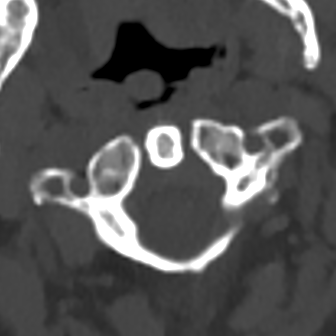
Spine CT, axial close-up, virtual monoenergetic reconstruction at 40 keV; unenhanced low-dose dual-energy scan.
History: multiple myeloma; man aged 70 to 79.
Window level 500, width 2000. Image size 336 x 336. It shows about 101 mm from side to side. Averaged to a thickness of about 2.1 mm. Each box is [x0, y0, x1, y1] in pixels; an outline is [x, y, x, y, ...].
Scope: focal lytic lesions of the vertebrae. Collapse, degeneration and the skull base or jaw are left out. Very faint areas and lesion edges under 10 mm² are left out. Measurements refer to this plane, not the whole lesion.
The slice cuts parts of C1 and C2.
Findings:
No lytic lesion was outlined on this cut.